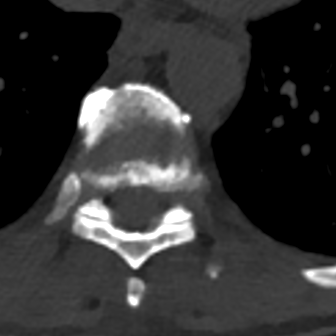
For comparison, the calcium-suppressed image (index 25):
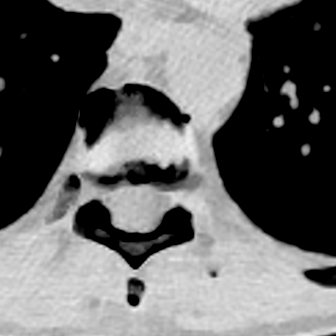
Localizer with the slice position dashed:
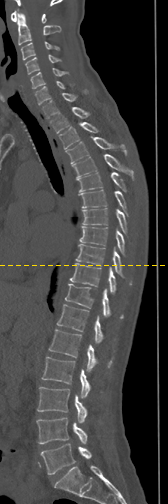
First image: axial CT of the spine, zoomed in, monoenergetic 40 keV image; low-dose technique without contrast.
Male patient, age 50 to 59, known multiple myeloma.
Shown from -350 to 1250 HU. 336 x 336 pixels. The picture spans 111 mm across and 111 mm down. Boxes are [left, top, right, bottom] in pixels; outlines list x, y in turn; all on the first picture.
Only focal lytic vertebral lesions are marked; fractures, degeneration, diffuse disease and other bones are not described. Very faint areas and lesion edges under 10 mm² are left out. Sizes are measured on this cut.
The slice cuts parts of T8, T9 and T10.
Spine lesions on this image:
No lytic lesion was outlined on this cut.